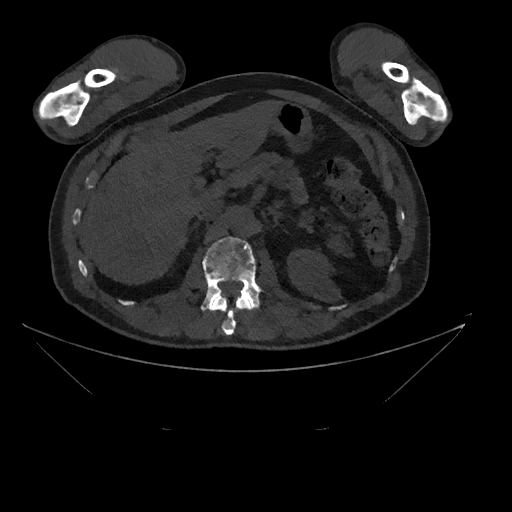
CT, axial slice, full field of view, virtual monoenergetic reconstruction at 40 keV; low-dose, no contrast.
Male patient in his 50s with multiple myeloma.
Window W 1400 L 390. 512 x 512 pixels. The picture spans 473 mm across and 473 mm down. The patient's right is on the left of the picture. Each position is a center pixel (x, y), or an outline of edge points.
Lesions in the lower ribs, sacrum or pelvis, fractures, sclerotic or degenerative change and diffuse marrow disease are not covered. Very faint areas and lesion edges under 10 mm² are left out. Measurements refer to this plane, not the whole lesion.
Lumbar spine.
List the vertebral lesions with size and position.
| Finding | Size | Location |
|---|---|---|
| focal osteolytic lesion | 9 x 7 mm | center (209, 269) |
| focal osteolytic lesion | 28 x 10 mm | center (243, 255) |